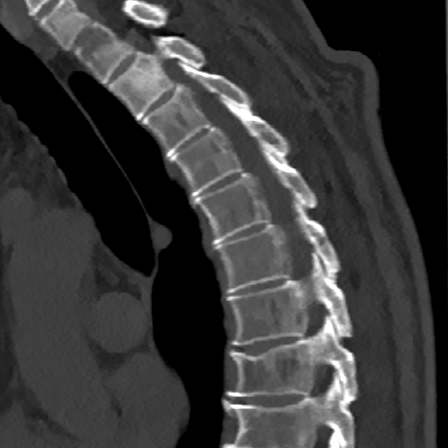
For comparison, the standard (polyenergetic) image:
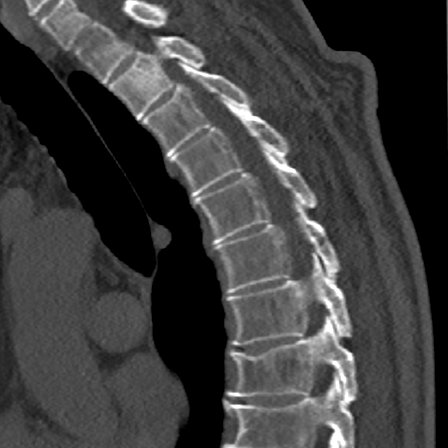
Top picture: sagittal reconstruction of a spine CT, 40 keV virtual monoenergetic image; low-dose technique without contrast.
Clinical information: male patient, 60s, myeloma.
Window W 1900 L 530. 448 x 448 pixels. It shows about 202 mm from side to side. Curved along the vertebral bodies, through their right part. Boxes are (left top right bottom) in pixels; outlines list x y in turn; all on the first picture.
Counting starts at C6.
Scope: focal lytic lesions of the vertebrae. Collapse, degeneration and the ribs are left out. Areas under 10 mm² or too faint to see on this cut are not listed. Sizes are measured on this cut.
Levels shown: C6 to T9.
Spine lesions on this image:
Focal osteolytic lesion, 1.5 x 0.7 cm, outline (91 34 96 36 106 34 107 37 102 44 95 48 91 54 92 57 83 57 81 54 83 52 83 46).
Focal osteolytic lesion, 0.7 x 0.3 cm, at (175 113 186 125).
Focal osteolytic lesion, 0.6 x 0.4 cm, at (245 201 255 214).
Focal osteolytic lesion, 0.5 x 0.3 cm, at (271 302 277 313).
Focal osteolytic lesion, 0.5 x 0.2 cm, at (296 313 301 323).
Focal osteolytic lesion, 1.3 x 0.8 cm, at (244 361 262 389).
Focal osteolytic lesion, 1.1 x 0.9 cm, at (276 358 296 379).